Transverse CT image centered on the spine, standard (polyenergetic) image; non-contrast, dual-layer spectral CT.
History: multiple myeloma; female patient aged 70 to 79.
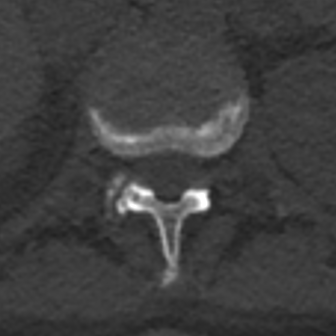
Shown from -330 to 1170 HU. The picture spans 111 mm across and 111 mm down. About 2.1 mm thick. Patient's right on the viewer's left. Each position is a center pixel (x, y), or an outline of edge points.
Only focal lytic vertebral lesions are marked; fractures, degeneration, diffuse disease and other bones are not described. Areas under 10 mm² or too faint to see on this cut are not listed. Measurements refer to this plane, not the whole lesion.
The slice lies in the lumbar spine.
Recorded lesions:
No lytic lesion was outlined on this cut.